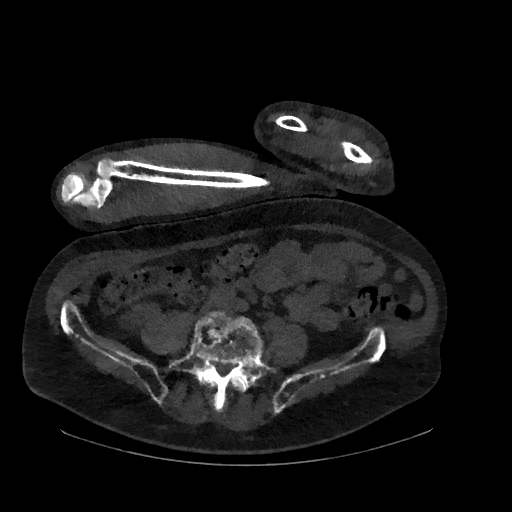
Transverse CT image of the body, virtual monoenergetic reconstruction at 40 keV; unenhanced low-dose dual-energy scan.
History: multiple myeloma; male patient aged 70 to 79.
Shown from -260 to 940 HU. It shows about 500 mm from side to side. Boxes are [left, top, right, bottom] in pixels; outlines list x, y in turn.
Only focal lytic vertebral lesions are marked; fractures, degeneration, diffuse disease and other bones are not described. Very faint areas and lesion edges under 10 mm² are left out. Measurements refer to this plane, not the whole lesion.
Region: lumbar spine.
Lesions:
1.4 x 0.9 cm lytic lesion, in 2 parts (size of the first), [180, 360, 193, 368] and [193, 357, 202, 363]. 2.0 x 1.1 cm lytic lesion, in 2 parts (size of the first), [201, 326, 212, 344] and [223, 331, 235, 345]. Lytic lesion, 1.1 x 0.5 cm, in 2 parts (size of the first), [244, 342, 253, 349] and [241, 337, 244, 341].
Total: three lytic lesions. Largest: 2.0 x 1.1 cm.